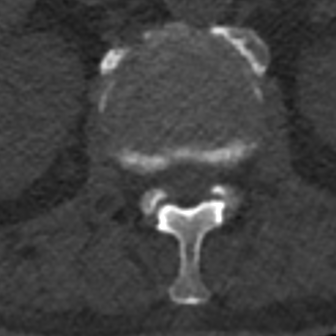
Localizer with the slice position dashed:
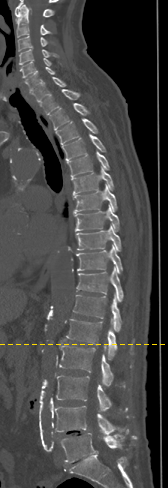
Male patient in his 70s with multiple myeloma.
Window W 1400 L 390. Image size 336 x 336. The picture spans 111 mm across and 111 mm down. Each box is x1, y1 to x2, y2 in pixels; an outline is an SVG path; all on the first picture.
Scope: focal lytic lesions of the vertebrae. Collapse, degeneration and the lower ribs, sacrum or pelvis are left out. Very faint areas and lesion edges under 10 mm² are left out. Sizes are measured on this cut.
Top picture: transverse CT image centered on the spine, conventional reconstruction; low-dose, no contrast.
The slice cuts parts of L1 and L2.
Spine lesions on this image:
No lytic lesion was outlined on this cut.